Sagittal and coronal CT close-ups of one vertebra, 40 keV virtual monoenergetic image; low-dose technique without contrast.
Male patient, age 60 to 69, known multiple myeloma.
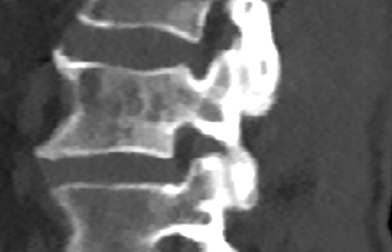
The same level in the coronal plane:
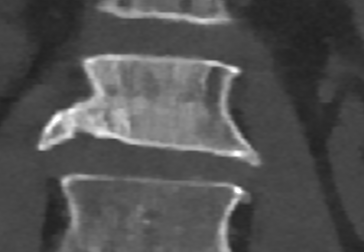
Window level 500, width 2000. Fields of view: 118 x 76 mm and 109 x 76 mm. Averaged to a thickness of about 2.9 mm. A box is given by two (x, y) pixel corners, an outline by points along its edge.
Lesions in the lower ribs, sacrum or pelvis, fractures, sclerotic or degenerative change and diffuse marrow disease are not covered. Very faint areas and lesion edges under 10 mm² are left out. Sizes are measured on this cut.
Region: lumbar spine.
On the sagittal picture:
14 by 7 mm osteolytic lesion, at (79, 68)-(101, 113).
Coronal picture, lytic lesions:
13 by 5 mm osteolytic lesion, at (202, 67)-(220, 111).
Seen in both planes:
The lesion at (79, 68)-(101, 113) (sagittal) is the one at (202, 67)-(220, 111) (coronal): 7 mm front to back, 6 mm side to side, 14 mm tall.